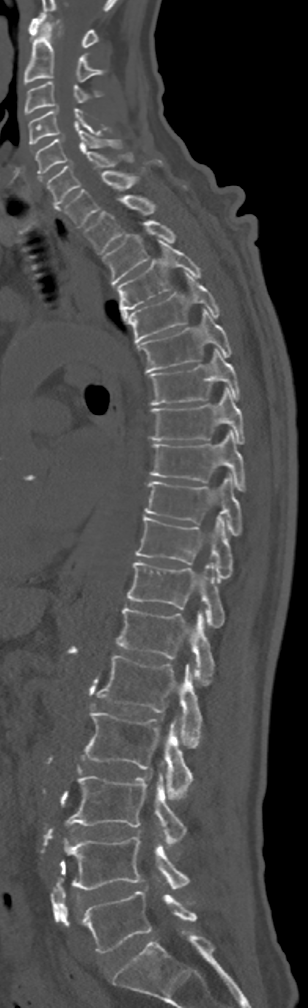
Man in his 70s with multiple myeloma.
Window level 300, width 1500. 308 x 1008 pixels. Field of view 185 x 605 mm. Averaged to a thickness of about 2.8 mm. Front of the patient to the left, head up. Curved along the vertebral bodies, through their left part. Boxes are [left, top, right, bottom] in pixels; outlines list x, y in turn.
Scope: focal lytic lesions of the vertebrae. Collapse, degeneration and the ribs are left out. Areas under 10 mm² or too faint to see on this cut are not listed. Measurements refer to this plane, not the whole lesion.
Sagittal reconstruction of a spine CT, standard (polyenergetic) image; non-contrast, dual-layer spectral CT.
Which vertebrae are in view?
Vertebrae in view: C1 to L5.
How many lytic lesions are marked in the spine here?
Three osteolytic lesions.
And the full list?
Osteolytic lesion, 6 x 4 mm, at [52, 146, 59, 154].
Osteolytic lesion, 6 x 3 mm, at [130, 619, 139, 624].
Osteolytic lesion, 9 x 4 mm, at [125, 735, 138, 745].